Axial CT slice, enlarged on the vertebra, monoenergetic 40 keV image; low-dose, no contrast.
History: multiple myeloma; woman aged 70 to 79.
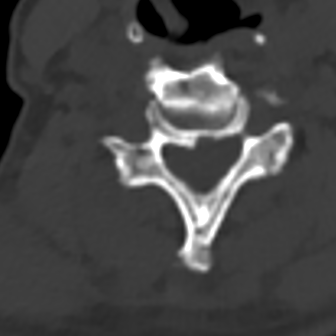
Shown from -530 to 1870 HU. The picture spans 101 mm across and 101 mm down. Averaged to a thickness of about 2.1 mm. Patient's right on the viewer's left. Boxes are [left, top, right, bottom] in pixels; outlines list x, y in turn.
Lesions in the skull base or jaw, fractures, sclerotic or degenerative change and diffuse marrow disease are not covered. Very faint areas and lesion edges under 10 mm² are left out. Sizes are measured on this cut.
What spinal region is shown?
Region: cervical spine.
Levels in the slice: C5 and C6.
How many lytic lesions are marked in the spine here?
No focal lytic lesion is marked on this image.